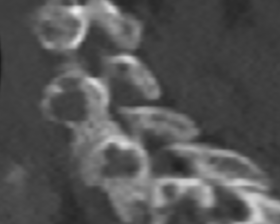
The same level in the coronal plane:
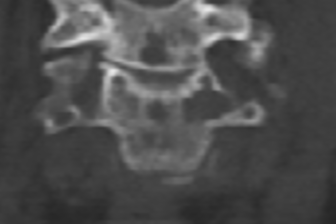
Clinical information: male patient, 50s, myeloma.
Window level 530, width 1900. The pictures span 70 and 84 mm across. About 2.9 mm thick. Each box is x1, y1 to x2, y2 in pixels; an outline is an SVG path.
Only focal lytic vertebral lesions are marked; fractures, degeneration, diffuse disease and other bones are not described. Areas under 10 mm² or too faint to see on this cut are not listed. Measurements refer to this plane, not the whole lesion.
Spine CT, one level in sagittal and coronal reformats, standard (polyenergetic) image; unenhanced low-dose dual-energy scan.
The pictures show the cervical and thoracic spine.
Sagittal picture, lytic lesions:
[{"label": "focal lytic lesion", "size": "10 x 8 mm", "location": "x1=54 y1=80 x2=84 y2=120"},
{"label": "focal lytic lesion", "size": "9 x 7 mm", "location": "x1=101 y1=147 x2=135 y2=175"}]
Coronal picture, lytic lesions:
[{"label": "focal lytic lesion", "size": "7 x 6 mm", "location": "x1=142 y1=38 x2=166 y2=63"},
{"label": "focal lytic lesion", "size": "5 x 4 mm", "location": "x1=148 y1=103 x2=165 y2=121"},
{"label": "focal lytic lesion", "size": "11 x 9 mm", "location": "x1=181 y1=80 x2=219 y2=121"}]
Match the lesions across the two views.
Sagittal x1=54 y1=80 x2=84 y2=120 matches coronal x1=181 y1=80 x2=219 y2=121; AP 8 mm, transverse 10 mm, craniocaudal 10 mm.